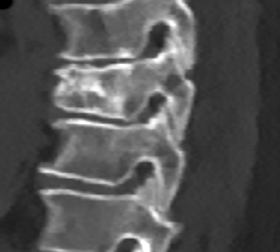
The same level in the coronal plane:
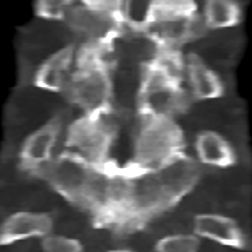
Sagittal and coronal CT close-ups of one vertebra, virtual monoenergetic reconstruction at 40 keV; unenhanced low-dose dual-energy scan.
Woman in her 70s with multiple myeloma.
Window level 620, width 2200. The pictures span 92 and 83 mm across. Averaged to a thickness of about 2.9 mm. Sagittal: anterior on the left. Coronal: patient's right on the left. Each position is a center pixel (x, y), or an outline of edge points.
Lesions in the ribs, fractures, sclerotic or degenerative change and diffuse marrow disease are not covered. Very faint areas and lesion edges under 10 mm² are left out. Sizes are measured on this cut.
Region: thoracic spine.
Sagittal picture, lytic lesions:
8 mm focal lytic lesion, at center (97, 20). 4 mm focal lytic lesion, at center (108, 80). 5 mm focal lytic lesion, at center (131, 106). 6 mm focal lytic lesion, at center (171, 82).
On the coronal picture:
6 mm focal lytic lesion, at center (159, 98).
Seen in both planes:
The lesion at center (171, 82) (sagittal) is the one at center (159, 98) (coronal): 4 mm front to back, 6 mm side to side, 5 mm tall.